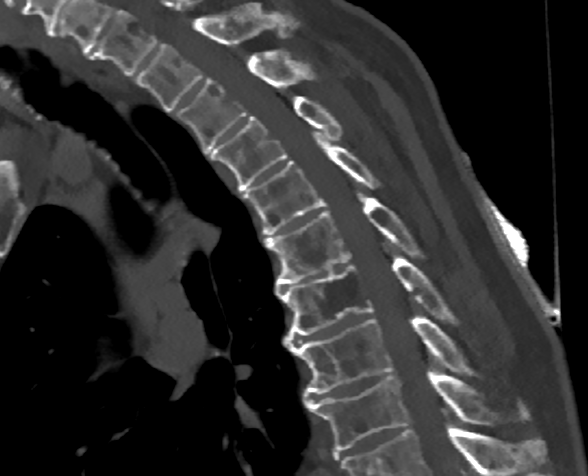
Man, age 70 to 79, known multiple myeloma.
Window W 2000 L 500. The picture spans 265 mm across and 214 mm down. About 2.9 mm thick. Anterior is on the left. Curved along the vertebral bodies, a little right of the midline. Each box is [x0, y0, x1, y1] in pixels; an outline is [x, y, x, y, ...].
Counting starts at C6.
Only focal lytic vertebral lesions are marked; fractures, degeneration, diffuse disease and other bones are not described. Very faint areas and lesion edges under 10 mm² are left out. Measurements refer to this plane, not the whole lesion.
Sagittal CT reformat of the spine, monoenergetic 40 keV image; low-dose, no contrast.
The image shows C6 to T10.
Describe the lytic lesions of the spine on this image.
6 x 5 mm focal lytic lesion, at [77, 25, 89, 36]. 7 x 6 mm focal lytic lesion, in 2 parts (size of the first), [127, 22, 139, 34] and [118, 37, 135, 51]. Focal lytic lesion, 10 x 5 mm, at [157, 66, 175, 84]. 5 x 4 mm focal lytic lesion, at [205, 129, 213, 137]. Focal lytic lesion, 6 x 4 mm, at [209, 86, 219, 95]. 20 x 9 mm focal lytic lesion, at [240, 133, 260, 177]. 6 x 3 mm focal lytic lesion, at [305, 105, 314, 114]. Focal lytic lesion, 10 x 7 mm, at [268, 179, 287, 196]. Focal lytic lesion, 6 x 5 mm, at [268, 214, 280, 225]. Focal lytic lesion, 18 x 13 mm, at [296, 228, 325, 266]. 24 x 17 mm focal lytic lesion, in 2 parts (size of the first), outline [350, 272, 357, 277, 358, 290, 364, 299, 365, 306, 360, 307, 355, 304, 346, 306, 337, 311, 333, 318, 325, 318, 316, 302, 324, 298, 324, 285, 342, 279] and [300, 315, 316, 326]. 12 x 8 mm focal lytic lesion, at [315, 348, 334, 372]. Focal lytic lesion, 7 x 4 mm, at [357, 339, 366, 354]. Focal lytic lesion, 16 x 12 mm, at [335, 409, 366, 436].
Summary: 14 focal lytic lesions. Largest: 24 x 17 mm.